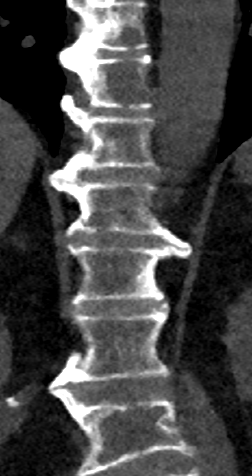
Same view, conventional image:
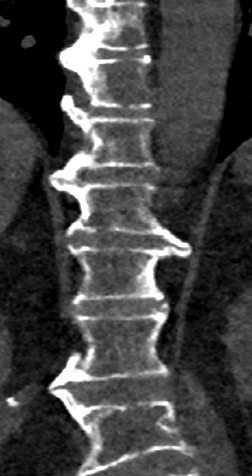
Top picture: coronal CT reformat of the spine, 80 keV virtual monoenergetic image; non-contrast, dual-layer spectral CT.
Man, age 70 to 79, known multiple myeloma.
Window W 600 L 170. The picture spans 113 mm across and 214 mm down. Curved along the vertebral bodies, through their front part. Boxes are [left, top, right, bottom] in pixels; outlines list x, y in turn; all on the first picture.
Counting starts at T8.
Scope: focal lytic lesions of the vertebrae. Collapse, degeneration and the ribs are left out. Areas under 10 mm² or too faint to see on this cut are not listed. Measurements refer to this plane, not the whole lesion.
The image shows T8 to L2.
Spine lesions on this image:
Focal osteolytic lesion, 25 x 17 mm, outline [119, 62, 136, 62, 139, 64, 138, 67, 130, 67, 129, 70, 136, 75, 136, 78, 132, 79, 131, 82, 145, 95, 146, 99, 144, 101, 137, 104, 123, 105, 108, 93, 108, 75, 104, 65].
Focal osteolytic lesion, 5 x 3 mm, at [99, 151, 105, 160].
Focal osteolytic lesion, 10 x 7 mm, at [90, 211, 109, 226].
Focal osteolytic lesion, 7 x 6 mm, seen as 2 separate areas, of which the first was measured, [118, 187, 133, 199] and [120, 209, 133, 220].
Focal osteolytic lesion, 38 x 21 mm, outline [134, 408, 163, 408, 154, 425, 165, 434, 167, 440, 156, 441, 143, 449, 130, 450, 101, 462, 97, 458, 103, 450, 104, 442, 101, 421, 115, 410, 128, 411].